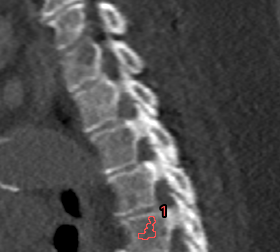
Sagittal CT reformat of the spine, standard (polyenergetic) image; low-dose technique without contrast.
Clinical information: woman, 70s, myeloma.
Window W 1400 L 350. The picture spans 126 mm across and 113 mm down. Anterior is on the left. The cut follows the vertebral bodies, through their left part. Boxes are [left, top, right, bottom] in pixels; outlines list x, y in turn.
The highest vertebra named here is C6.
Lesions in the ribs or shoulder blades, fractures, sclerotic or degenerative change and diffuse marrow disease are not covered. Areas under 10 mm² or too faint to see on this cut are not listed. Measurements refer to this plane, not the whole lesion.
Levels shown: C6 to T5.
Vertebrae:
C6: [40, 0, 78, 19]; C7: [47, 1, 125, 48]; T1: [60, 38, 142, 91]; T2: [75, 71, 157, 131]; T3: [91, 103, 178, 173]; T4: [108, 148, 196, 215]; T5: [117, 197, 207, 251]
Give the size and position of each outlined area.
1. Focal lytic lesion, 11 x 6 mm, at [139, 217, 154, 238].